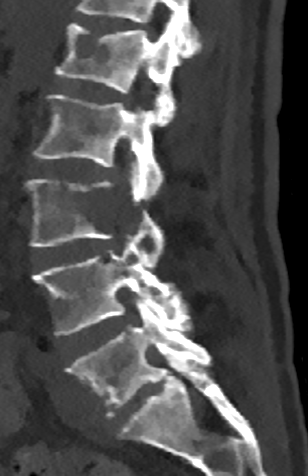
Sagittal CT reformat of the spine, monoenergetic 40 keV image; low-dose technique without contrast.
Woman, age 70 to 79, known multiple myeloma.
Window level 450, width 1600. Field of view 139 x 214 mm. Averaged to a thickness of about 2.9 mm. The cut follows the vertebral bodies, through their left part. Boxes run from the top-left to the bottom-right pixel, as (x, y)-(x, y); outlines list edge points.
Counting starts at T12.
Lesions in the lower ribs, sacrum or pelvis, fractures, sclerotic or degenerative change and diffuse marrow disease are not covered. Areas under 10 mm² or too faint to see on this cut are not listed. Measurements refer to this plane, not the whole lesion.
Levels shown: T12 to L5.
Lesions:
18 mm focal lytic lesion, at (75, 35)-(109, 64). 10 mm focal lytic lesion, at (73, 192)-(90, 212). Focal lytic lesion, 6 mm, at (142, 237)-(153, 250). 16 mm focal lytic lesion, at (106, 357)-(131, 385).
In all, four focal lytic lesions on this image.